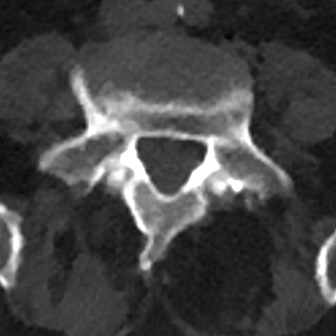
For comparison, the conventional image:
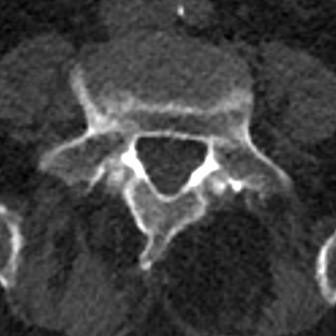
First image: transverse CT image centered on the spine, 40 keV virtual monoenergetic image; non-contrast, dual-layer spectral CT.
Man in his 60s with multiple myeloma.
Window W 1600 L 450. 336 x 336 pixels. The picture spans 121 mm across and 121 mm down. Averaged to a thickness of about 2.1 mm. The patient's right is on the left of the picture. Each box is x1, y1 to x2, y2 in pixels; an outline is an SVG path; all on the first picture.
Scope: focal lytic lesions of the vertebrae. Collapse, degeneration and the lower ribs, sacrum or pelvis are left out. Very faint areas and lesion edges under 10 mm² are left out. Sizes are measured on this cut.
Region: lumbar spine.
Vertebra: x1=39 y1=73 x2=291 y2=269.
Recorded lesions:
No focal lytic lesion is marked on this image.